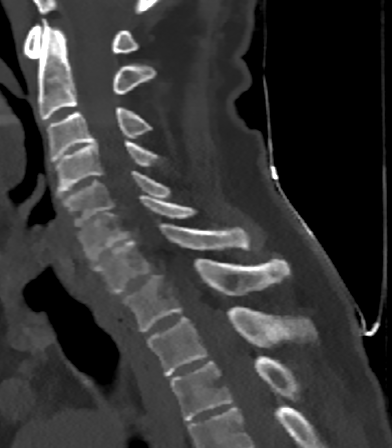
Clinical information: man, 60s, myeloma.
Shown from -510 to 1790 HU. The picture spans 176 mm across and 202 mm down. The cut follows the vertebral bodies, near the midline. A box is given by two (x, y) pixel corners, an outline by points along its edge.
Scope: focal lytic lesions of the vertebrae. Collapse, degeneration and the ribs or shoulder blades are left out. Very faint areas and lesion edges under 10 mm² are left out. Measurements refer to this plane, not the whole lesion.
Spine CT, sagittal reformat, 40 keV virtual monoenergetic image; non-contrast, dual-layer spectral CT.
The image shows C1 to T4.
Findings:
- 4 x 3 mm lytic lesion, at (107, 221)-(114, 230).
- 8 x 4 mm lytic lesion, at (231, 421)-(245, 431).